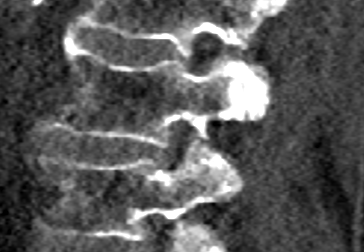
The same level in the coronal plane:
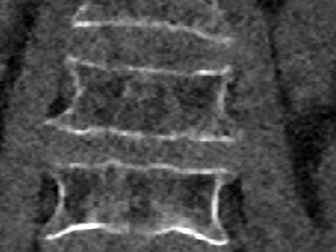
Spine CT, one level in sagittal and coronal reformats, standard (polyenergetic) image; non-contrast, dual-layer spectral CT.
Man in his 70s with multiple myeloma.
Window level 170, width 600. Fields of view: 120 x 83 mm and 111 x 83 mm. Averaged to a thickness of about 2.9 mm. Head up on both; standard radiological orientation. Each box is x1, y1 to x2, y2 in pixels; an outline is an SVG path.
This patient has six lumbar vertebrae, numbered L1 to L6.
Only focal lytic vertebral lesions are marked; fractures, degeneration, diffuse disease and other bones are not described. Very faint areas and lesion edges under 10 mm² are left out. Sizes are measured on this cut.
The pictures show the lumbar spine.
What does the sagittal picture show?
2.3 x 1.3 cm focal lytic lesion, in 2 parts (size of the first), x1=100 y1=72 x2=162 y2=114 and x1=124 y1=112 x2=135 y2=121.
1.2 x 0.9 cm focal lytic lesion, at x1=103 y1=172 x2=134 y2=204.
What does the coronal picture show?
1.4 x 1.0 cm focal lytic lesion, at x1=174 y1=78 x2=212 y2=109.
1.8 x 0.9 cm focal lytic lesion, in 3 parts (size of the first), x1=126 y1=172 x2=153 y2=222, x1=64 y1=176 x2=90 y2=222 and x1=180 y1=175 x2=211 y2=207.